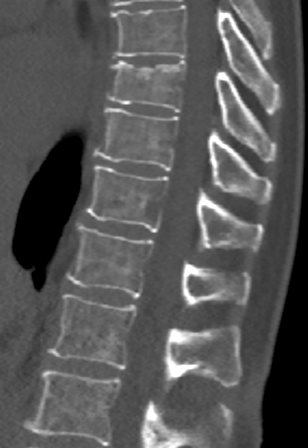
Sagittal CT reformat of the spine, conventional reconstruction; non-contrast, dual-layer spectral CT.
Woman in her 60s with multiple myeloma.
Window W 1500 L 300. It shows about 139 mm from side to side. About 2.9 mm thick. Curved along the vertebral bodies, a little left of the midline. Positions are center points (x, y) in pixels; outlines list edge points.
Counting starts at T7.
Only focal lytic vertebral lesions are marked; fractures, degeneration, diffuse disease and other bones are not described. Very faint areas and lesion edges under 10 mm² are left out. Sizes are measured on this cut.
Vertebrae in view: T7 to L2.
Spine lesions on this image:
Osteolytic lesion, 5 x 3 mm, at center (170, 126). Osteolytic lesion, 11 x 7 mm, at center (153, 210); about 40 HU inside.
Summary: two osteolytic lesions. The largest measures 11 x 7 mm.